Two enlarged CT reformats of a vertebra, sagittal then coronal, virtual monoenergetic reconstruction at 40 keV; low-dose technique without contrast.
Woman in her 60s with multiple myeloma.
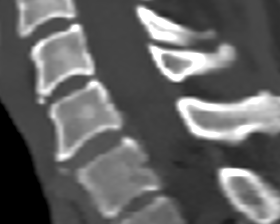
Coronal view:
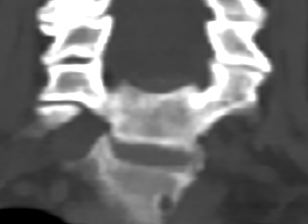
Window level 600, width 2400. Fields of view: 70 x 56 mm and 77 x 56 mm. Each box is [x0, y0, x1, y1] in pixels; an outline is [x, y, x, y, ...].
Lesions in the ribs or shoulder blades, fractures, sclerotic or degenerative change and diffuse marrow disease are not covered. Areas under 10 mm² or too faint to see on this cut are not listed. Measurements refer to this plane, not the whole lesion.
Region: cervical and thoracic spine.
The pictures are centered on C6. Also in view: C4, C5, C7 and T1.
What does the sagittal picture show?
No lytic lesion is recorded on this cut.
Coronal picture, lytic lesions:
No focal lytic lesion is marked on this image.